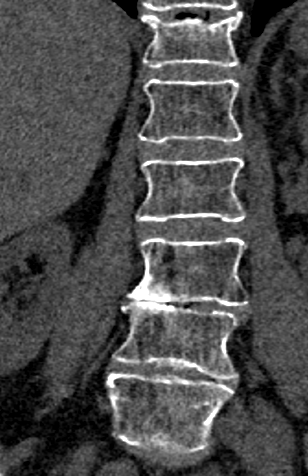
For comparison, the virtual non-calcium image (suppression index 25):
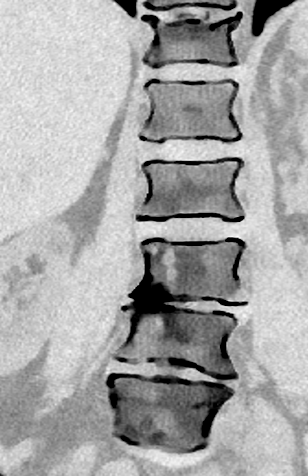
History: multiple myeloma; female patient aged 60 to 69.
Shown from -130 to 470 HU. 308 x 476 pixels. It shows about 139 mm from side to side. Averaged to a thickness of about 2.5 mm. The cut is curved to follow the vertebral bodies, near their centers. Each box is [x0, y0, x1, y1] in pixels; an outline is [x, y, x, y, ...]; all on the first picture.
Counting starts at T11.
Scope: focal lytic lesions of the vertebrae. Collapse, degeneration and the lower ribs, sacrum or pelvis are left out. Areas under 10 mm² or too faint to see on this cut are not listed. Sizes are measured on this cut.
First image: coronal CT reformat of the spine, conventional reconstruction; unenhanced low-dose dual-energy scan.
The image shows T11 to L5.
Recorded lesions:
- Focal lytic lesion, 1.0 x 0.7 cm, at [213, 110, 227, 130].
- Focal lytic lesion, 0.9 x 0.6 cm, at [163, 246, 175, 263].
- Focal lytic lesion, 0.6 x 0.5 cm, at [165, 269, 177, 279].
- Focal lytic lesion, 0.5 x 0.3 cm, at [154, 318, 160, 328].
- Focal lytic lesion, 0.4 x 0.3 cm, at [129, 385, 136, 393].